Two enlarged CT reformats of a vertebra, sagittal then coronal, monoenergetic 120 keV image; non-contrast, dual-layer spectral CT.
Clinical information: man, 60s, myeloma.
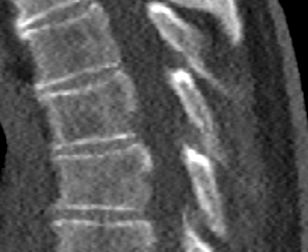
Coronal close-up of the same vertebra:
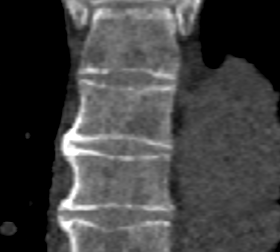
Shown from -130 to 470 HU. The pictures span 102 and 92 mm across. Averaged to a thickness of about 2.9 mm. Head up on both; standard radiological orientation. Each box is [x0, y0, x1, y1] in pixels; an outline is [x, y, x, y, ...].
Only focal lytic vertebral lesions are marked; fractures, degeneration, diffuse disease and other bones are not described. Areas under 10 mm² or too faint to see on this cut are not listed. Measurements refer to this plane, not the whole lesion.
Region: thoracic spine.
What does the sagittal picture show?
- 11 x 3 mm focal osteolytic lesion, at [50, 29, 84, 39].
- 6 x 3 mm focal osteolytic lesion, at [83, 19, 97, 34].
- 13 x 9 mm focal osteolytic lesion, at [65, 110, 102, 141].
- 5 x 4 mm focal osteolytic lesion, at [87, 191, 102, 203].
- 6 x 4 mm focal osteolytic lesion, at [124, 157, 137, 172].
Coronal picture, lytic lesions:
- 9 x 6 mm focal osteolytic lesion, at [85, 41, 104, 67].
- 7 x 6 mm focal osteolytic lesion, at [123, 48, 143, 67].
- 11 x 9 mm focal osteolytic lesion, at [126, 110, 157, 138].
- 6 x 5 mm focal osteolytic lesion, at [130, 190, 146, 204].
- Partly shown focal osteolytic lesion, at [81, 229, 125, 251].
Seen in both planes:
Sagittal [65, 110, 102, 141] matches coronal [126, 110, 157, 138]; AP 12 mm, transverse 10 mm, craniocaudal 10 mm.
The lesion at [87, 191, 102, 203] (sagittal) is the one at [130, 190, 146, 204] (coronal): 5 mm front to back, 5 mm side to side, 5 mm tall.